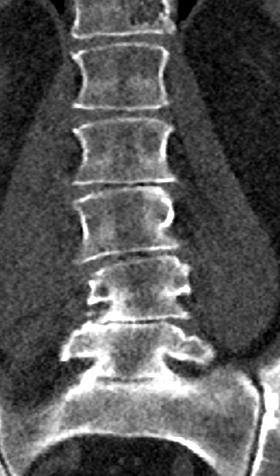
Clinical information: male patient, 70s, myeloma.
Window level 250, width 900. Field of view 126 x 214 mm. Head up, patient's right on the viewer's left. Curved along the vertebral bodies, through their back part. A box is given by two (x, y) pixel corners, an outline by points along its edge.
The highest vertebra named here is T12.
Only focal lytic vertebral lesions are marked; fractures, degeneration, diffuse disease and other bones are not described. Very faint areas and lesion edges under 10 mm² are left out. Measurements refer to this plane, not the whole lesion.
Spine CT, coronal reformat, standard (polyenergetic) image; low-dose technique without contrast.
Levels shown: T12 to L5.
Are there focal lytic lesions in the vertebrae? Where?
Partly shown osteolytic lesion, at (129, 0)-(163, 24); mean about 20 HU.
Total: one osteolytic lesion.